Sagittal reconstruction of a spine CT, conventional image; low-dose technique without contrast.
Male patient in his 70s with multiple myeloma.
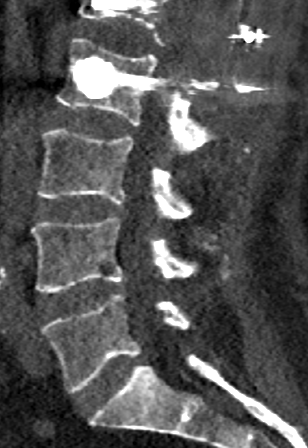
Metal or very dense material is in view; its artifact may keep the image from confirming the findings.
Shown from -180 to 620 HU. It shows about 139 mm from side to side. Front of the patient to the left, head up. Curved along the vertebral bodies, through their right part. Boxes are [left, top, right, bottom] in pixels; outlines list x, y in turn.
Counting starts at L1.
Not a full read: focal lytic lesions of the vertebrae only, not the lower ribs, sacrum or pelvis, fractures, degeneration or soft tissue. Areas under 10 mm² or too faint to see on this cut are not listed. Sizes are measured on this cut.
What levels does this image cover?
The image shows L1 to L5.
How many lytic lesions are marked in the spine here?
No focal lytic lesion is marked on this image.